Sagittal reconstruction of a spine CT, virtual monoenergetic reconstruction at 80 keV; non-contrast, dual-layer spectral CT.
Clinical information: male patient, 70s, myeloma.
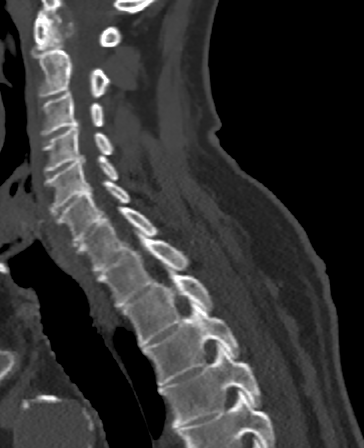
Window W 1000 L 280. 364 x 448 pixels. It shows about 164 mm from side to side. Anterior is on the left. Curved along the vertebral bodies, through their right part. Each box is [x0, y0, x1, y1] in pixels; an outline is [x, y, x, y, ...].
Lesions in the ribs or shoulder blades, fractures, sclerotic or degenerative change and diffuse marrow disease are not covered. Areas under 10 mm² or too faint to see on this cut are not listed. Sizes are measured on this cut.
The image shows C1 to T5.
Vertebrae:
C1: [34, 12, 119, 49]; C2: [34, 48, 109, 96]; C3: [40, 91, 103, 135]; C4: [45, 123, 111, 170]; C5: [46, 156, 117, 213]; C6: [56, 182, 129, 244]; C7: [76, 207, 157, 270]; T1: [98, 234, 189, 306]; T2: [124, 274, 211, 345]; T3: [142, 303, 237, 384]; T4: [160, 345, 259, 426]; T5: [176, 392, 275, 447]
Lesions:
Focal lytic lesion, 12 by 8 mm, at [166, 346, 188, 370]. Focal lytic lesion, 8 by 5 mm, at [192, 392, 207, 405].
In all, two focal lytic lesions on this image. Largest: 12 by 8 mm.